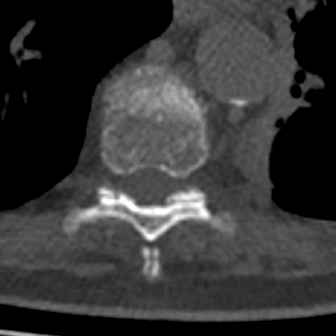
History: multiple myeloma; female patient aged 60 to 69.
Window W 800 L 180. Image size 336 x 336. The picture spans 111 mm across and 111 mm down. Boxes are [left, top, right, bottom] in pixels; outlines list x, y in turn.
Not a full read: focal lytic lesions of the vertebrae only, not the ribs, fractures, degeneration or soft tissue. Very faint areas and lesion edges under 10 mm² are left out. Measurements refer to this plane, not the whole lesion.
Transverse CT image centered on the spine, 120 keV virtual monoenergetic image; unenhanced low-dose dual-energy scan.
The slice lies in the thoracic spine.
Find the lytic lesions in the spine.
[{"label": "focal osteolytic lesion", "size": "9 x 5 mm", "location": "[181, 141, 198, 166]"}]